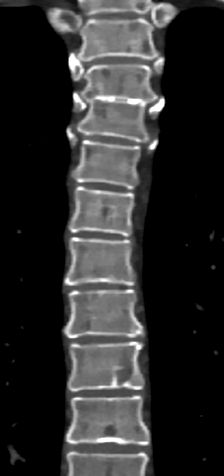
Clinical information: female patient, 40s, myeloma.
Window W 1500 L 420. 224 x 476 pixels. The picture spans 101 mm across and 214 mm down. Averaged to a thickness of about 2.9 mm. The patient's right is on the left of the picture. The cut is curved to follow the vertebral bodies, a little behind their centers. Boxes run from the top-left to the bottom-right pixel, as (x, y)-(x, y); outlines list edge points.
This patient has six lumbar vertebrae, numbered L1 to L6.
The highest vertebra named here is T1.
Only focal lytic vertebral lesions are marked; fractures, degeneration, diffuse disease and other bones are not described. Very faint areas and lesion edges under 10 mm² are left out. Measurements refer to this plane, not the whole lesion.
Spine CT, coronal reformat, virtual monoenergetic reconstruction at 40 keV; low-dose, no contrast.
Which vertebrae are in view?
Levels shown: T1 to T11.
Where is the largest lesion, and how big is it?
17 mm osteolytic lesion, at (117, 351)-(133, 386).
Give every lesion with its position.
- 6 mm osteolytic lesion, at (143, 39)-(149, 51).
- 5 mm osteolytic lesion, at (86, 148)-(92, 159).
- 5 mm osteolytic lesion, at (102, 207)-(108, 216).
- 17 mm osteolytic lesion, at (117, 351)-(133, 386).
- 7 mm osteolytic lesion, at (104, 423)-(116, 434).